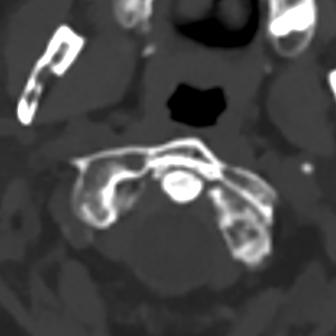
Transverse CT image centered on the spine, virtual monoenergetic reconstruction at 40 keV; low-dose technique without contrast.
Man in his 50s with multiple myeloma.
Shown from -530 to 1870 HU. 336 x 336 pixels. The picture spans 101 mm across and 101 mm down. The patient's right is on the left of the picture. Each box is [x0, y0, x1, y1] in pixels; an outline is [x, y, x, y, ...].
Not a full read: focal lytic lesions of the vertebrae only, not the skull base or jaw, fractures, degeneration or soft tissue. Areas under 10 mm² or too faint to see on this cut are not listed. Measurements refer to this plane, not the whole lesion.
The slice cuts parts of C1 and C2.
Vertebra: [70, 138, 276, 267].
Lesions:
No lytic lesion is recorded on this cut.